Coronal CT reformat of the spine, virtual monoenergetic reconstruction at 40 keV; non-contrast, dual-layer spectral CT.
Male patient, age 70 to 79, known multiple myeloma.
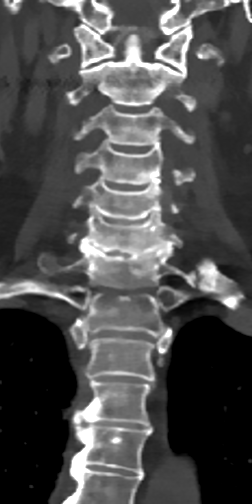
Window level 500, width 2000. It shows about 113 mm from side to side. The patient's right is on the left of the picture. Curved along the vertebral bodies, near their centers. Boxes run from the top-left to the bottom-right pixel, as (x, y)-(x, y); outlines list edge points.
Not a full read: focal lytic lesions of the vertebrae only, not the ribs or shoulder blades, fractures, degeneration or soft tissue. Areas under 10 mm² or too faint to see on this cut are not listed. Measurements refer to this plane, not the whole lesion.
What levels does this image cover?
Vertebrae in view: C1 to T5.
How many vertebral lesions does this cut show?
Five focal osteolytic lesions.
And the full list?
11 mm focal osteolytic lesion, at (128, 79)-(152, 86).
7 mm focal osteolytic lesion, at (100, 151)-(112, 162).
5 mm focal osteolytic lesion, at (107, 200)-(115, 210).
8 mm focal osteolytic lesion, at (138, 299)-(153, 312).
7 mm focal osteolytic lesion, at (144, 321)-(158, 329).